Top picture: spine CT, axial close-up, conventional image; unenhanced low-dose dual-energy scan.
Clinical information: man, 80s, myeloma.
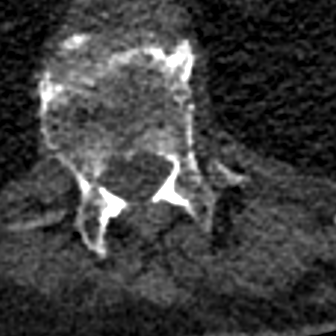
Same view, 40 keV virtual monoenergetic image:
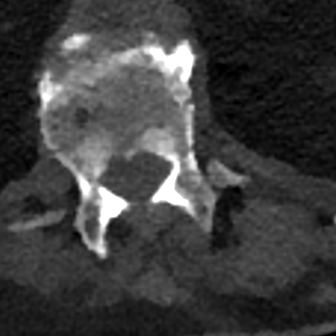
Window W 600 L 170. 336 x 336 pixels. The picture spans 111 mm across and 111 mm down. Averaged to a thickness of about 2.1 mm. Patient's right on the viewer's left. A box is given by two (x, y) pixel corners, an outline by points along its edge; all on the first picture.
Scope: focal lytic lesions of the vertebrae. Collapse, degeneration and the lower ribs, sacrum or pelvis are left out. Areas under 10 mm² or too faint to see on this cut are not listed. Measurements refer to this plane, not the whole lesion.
Region: lumbar spine.
The slice passes through L1.
Vertebra: (41, 37)-(213, 250).
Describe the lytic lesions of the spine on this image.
[{"label": "lytic lesion", "size": "6 x 5 mm", "location": "(74, 108)-(89, 126)"}]